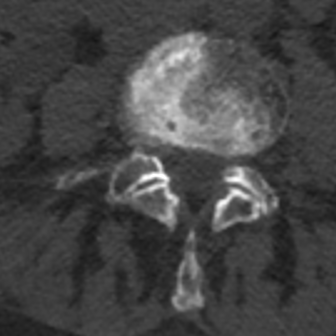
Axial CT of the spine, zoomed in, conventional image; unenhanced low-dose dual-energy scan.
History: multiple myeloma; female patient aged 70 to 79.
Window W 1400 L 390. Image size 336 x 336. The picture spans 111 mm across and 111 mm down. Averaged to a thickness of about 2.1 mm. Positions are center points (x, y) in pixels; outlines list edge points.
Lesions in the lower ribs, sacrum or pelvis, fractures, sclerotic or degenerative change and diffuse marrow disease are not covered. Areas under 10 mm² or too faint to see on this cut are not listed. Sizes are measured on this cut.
Region: lumbar spine.
Spine lesions on this image:
Osteolytic lesion, 9 mm, at center (279, 102).
In all, one osteolytic lesion on this image.